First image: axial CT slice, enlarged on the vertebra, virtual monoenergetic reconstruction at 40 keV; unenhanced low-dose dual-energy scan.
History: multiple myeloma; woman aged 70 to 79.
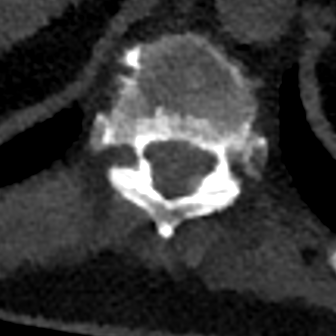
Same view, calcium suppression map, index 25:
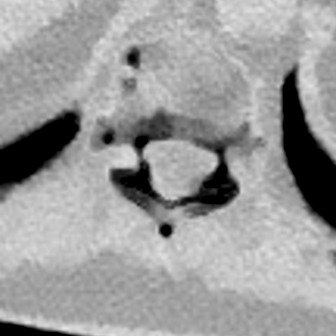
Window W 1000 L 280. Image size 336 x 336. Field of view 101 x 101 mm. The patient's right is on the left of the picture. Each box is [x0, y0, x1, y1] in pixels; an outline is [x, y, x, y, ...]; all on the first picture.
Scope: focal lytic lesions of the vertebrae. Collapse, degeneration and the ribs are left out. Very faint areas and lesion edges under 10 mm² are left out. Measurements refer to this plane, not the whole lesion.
The slice lies in the thoracic spine.
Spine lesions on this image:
Lytic lesion, 7 by 5 mm, at [121, 145, 136, 165].
In all, one lytic lesion on this image.